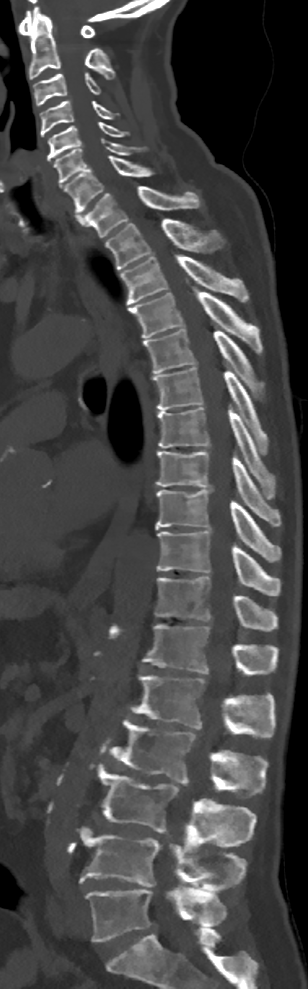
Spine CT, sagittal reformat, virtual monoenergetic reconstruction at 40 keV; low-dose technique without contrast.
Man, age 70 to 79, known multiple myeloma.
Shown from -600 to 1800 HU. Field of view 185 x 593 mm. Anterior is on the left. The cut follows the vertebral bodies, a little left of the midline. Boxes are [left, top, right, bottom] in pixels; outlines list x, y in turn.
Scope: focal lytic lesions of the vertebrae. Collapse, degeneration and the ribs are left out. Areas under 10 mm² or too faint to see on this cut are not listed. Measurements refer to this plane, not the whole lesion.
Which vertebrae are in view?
Levels shown: C1 to L5.
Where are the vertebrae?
C1: [18, 10, 94, 37]
C2: [28, 10, 115, 79]
C3: [33, 72, 100, 105]
C4: [40, 101, 118, 134]
C5: [47, 123, 127, 160]
C6: [54, 139, 129, 185]
C7: [64, 156, 150, 211]
T1: [77, 186, 199, 237]
T2: [106, 218, 220, 269]
T3: [121, 256, 248, 304]
T4: [129, 292, 261, 353]
T5: [144, 329, 263, 401]
T6: [153, 367, 266, 453]
T7: [158, 407, 274, 498]
T8: [157, 451, 281, 526]
T9: [155, 490, 281, 561]
T10: [157, 531, 280, 595]
T11: [155, 576, 278, 631]
T12: [142, 625, 278, 674]
L1: [131, 677, 274, 737]
L2: [110, 721, 268, 794]
L3: [98, 766, 256, 850]
L4: [80, 828, 245, 890]
L5: [85, 888, 226, 940]
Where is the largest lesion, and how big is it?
12 x 9 mm focal osteolytic lesion, at [138, 734, 154, 751].
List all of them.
6 x 3 mm focal osteolytic lesion, at [179, 339, 183, 348].
6 x 4 mm focal osteolytic lesion, at [187, 602, 193, 610].
12 x 9 mm focal osteolytic lesion, at [138, 734, 154, 751].
5 x 3 mm focal osteolytic lesion, at [141, 894, 146, 900].